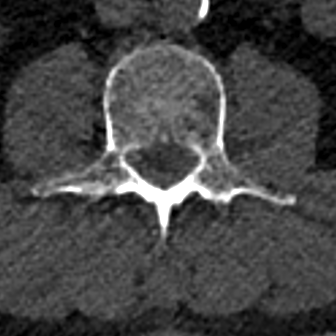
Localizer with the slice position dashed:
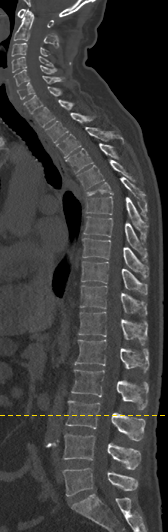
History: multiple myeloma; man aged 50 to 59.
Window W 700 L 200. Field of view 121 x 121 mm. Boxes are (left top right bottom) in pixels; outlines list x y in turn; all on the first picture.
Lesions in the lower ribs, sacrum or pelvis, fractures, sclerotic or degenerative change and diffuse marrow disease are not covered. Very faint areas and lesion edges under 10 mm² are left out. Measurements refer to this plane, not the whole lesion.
Top picture: transverse CT image centered on the spine, conventional reconstruction; non-contrast, dual-layer spectral CT.
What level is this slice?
Level: L3.
The vertebra's cross-section is at (33 45 295 230).
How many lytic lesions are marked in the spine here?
Two lytic lesions.
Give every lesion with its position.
9 mm lytic lesion, outline (118 97 127 103 127 110 131 117 126 120 114 116 109 110 109 106); mean about 70 HU.
19 mm lytic lesion, in 2 parts (size of the first), outline (213 91 217 94 217 123 205 143 199 138 199 132 205 129 209 122 204 118 204 114 196 108 194 97 208 96) and (182 118 197 131); mean about 20 HU.